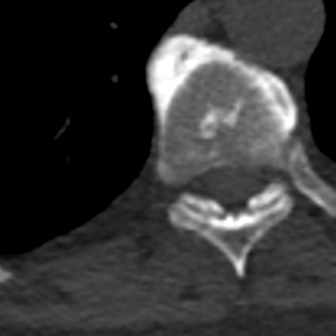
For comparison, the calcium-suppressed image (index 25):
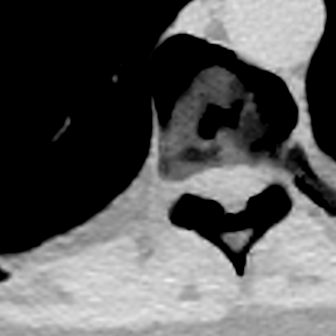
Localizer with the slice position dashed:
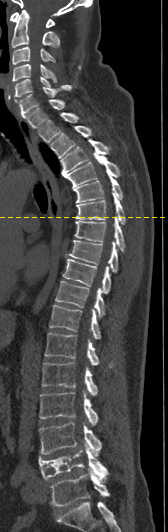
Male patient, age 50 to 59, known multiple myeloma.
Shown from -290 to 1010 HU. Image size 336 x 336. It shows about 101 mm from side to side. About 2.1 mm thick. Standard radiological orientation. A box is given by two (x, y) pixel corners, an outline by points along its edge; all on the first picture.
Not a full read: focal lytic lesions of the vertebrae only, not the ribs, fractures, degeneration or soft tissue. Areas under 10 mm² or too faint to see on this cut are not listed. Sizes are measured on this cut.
First image: spine CT, axial close-up, standard (polyenergetic) image; low-dose, no contrast.
Levels in the slice: T6 and T7.
The vertebra's cross-section is at (148, 35)-(297, 274).
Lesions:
No lytic lesion is recorded on this cut.